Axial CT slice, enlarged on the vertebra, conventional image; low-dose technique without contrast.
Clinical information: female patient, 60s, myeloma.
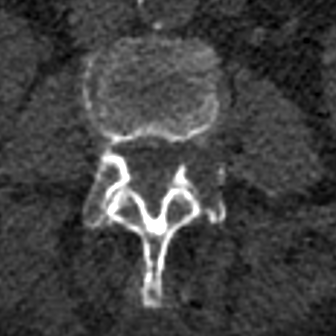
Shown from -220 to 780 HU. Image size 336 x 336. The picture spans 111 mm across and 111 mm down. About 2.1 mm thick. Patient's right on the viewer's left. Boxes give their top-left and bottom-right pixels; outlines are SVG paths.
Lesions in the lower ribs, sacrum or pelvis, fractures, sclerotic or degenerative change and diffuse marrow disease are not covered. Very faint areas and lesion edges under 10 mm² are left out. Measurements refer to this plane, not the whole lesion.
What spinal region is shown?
Region: lumbar spine.
Levels in the slice: L3 and L4.
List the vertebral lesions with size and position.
No focal lytic lesion is marked on this image.